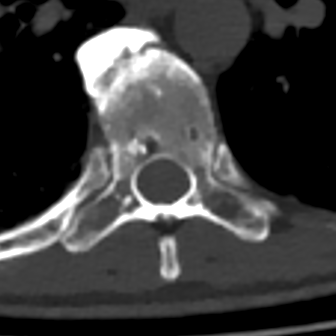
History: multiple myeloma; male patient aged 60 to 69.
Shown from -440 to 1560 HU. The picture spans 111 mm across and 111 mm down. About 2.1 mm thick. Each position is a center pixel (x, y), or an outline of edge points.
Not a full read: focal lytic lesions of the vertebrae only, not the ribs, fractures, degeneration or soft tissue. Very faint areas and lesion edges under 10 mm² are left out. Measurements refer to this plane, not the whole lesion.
Axial CT slice, enlarged on the vertebra, monoenergetic 40 keV image; low-dose technique without contrast.
Thoracic spine.
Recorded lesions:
Osteolytic lesion, 5 mm, at center (151, 147).